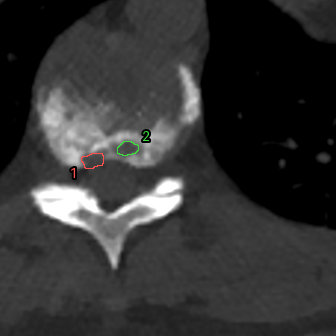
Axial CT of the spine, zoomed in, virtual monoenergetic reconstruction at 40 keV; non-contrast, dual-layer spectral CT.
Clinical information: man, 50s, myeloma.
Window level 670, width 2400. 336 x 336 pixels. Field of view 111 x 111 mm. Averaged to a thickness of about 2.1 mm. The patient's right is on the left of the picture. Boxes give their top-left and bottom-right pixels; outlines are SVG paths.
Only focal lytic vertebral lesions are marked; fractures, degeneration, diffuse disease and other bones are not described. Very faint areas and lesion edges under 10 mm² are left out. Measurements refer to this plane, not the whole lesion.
The slice lies in the thoracic spine.
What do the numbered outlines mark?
1. Lytic lesion, 0.7 x 0.4 cm, at x1=82 y1=154 x2=102 y2=167.
2. Lytic lesion, 0.7 x 0.4 cm, at x1=118 y1=142 x2=137 y2=154.